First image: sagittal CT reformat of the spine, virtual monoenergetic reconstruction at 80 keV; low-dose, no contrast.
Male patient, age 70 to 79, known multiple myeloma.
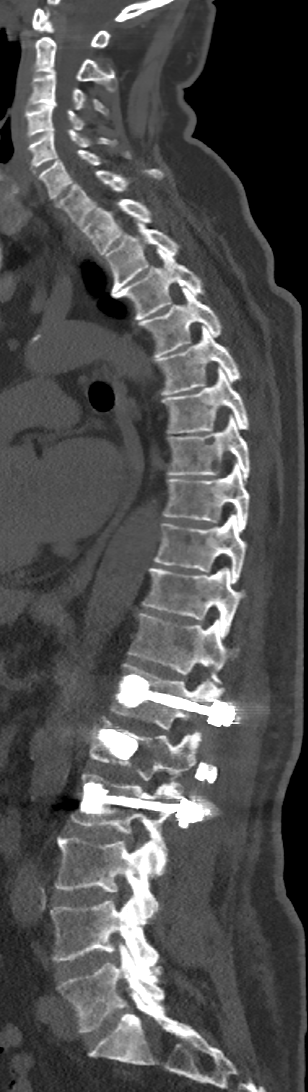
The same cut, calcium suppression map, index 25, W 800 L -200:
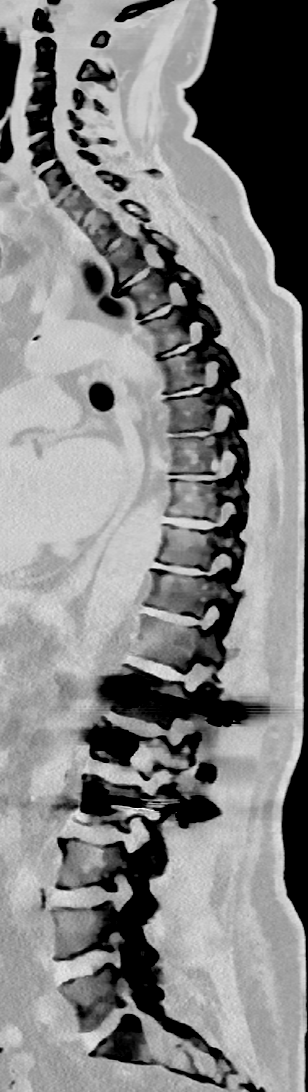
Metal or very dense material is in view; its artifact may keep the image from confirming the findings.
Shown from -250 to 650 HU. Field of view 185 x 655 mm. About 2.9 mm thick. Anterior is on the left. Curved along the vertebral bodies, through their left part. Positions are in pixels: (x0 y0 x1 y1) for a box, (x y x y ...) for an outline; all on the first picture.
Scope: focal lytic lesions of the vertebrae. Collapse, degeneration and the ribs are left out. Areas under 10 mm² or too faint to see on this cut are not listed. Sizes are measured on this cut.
The image shows C1 to L5.
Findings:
6 x 4 mm focal osteolytic lesion, at (90 227 96 234). 6 x 3 mm focal osteolytic lesion, at (192 454 196 463). Focal osteolytic lesion, 6 x 4 mm, at (205 437 214 444). 7 x 3 mm focal osteolytic lesion, at (212 459 217 469). Focal osteolytic lesion, 5 x 4 mm, at (184 536 191 543).
Summary: five focal osteolytic lesions.